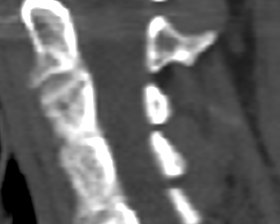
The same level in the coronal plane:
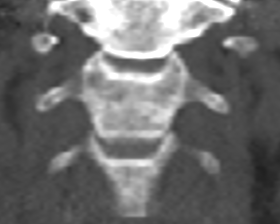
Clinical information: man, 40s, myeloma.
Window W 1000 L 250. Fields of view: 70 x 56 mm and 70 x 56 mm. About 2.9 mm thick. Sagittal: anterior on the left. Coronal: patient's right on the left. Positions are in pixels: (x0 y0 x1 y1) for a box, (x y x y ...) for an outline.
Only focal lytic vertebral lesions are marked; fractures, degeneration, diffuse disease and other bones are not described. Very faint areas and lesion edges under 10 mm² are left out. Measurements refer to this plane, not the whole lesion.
Sagittal and coronal CT close-ups of one vertebra, standard (polyenergetic) image; low-dose, no contrast.
Region: cervical spine.
Centered on C3. Neighbors in view: C2, C4 and C5.
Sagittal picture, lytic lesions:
| Label | Size on this cut | Position |
|---|---|---|
| focal osteolytic lesion | 7 mm | (34 16 53 41) |
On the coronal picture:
No focal lytic lesion is marked on this image.